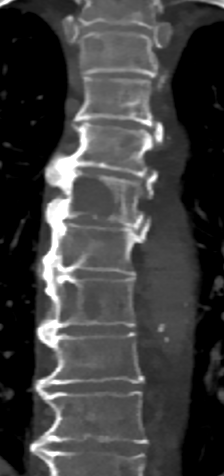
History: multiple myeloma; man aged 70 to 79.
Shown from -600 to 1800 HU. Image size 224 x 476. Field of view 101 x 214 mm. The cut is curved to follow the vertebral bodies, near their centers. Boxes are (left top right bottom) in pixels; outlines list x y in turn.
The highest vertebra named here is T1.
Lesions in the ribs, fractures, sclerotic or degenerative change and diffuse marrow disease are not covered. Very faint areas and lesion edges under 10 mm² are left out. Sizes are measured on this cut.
Coronal reconstruction of a spine CT, 40 keV virtual monoenergetic image; low-dose technique without contrast.
Vertebrae in view: T1 to T10.
Lesions:
Osteolytic lesion, 6 x 3 mm, at (121 139 132 145). Osteolytic lesion, 24 x 19 mm, outline (82 176 96 178 113 192 112 198 120 203 117 212 106 217 93 214 90 218 79 218 88 214 87 210 73 209 73 183 76 178). Osteolytic lesion, 16 x 6 mm, outline (65 282 73 284 77 289 74 296 74 305 70 307 70 314 67 318 62 317 63 310 68 306 67 297 65 295). 14 x 8 mm osteolytic lesion, at (82 289 100 318). Osteolytic lesion, 12 x 9 mm, at (116 353 135 378). Osteolytic lesion, 5 x 3 mm, at (63 404 70 414). Osteolytic lesion, 6 x 3 mm, at (86 421 98 431). Partly shown osteolytic lesion, at (119 465 135 475).
In all, eight osteolytic lesions on this image.